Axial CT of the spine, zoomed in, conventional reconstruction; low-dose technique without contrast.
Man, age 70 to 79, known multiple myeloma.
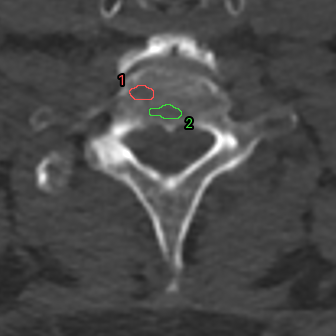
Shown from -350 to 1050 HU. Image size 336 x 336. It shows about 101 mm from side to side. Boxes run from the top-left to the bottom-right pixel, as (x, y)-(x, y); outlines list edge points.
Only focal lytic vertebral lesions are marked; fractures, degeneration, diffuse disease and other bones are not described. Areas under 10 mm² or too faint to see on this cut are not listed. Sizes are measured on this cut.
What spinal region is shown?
Region: cervical and thoracic spine.
The slice cuts parts of C7 and T1.
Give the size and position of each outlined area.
1. 7 x 4 mm lytic lesion, at (130, 86)-(152, 98).
2. 9 x 4 mm lytic lesion, at (150, 105)-(180, 117).